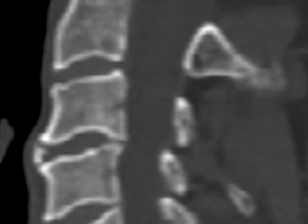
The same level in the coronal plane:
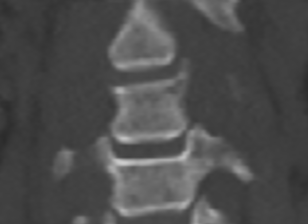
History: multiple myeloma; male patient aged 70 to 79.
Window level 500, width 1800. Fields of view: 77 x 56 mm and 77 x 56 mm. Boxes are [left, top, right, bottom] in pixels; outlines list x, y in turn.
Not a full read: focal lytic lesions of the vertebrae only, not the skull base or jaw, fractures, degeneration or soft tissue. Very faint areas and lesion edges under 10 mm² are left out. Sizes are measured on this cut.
Spine CT, one level in sagittal and coronal reformats, conventional image; low-dose technique without contrast.
Region: cervical spine.
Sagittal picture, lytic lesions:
No lytic lesion is recorded on this cut.
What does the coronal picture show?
No lytic lesion is recorded on this cut.